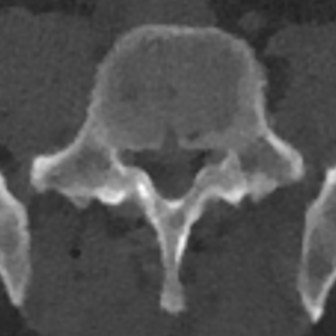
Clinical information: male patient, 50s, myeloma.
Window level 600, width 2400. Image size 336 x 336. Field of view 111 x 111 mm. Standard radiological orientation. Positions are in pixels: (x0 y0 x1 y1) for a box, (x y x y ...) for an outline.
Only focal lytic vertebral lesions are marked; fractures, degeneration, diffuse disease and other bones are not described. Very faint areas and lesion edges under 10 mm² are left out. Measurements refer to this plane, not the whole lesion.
Axial CT of the spine, zoomed in, virtual monoenergetic reconstruction at 40 keV; low-dose technique without contrast.
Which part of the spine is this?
Region: lumbar spine.
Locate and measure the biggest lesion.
No lytic lesion was outlined on this cut.